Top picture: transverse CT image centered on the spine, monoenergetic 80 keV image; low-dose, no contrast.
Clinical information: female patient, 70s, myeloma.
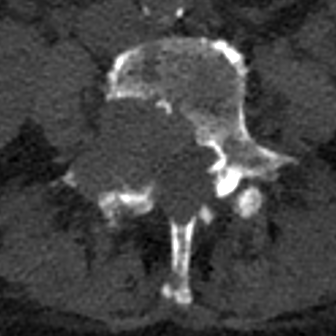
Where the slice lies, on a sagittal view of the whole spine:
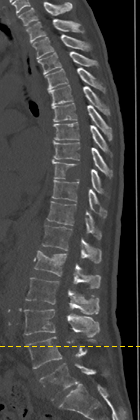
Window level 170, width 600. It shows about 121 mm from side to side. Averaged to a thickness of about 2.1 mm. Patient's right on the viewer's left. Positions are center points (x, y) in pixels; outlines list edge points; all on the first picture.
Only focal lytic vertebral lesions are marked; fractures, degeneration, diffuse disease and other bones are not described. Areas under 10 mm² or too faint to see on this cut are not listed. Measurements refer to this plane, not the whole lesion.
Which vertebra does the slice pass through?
This is L4.
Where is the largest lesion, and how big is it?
29 x 13 mm osteolytic lesion, outline (156, 95) (155, 106) (166, 115) (171, 112) (175, 103) (179, 104) (179, 109) (185, 118) (192, 122) (194, 139) (180, 139) (162, 134) (149, 124) (134, 120) (126, 112) (124, 102) (127, 97) (147, 100).
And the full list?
- 29 x 13 mm osteolytic lesion, outline (156, 95) (155, 106) (166, 115) (171, 112) (175, 103) (179, 104) (179, 109) (185, 118) (192, 122) (194, 139) (180, 139) (162, 134) (149, 124) (134, 120) (126, 112) (124, 102) (127, 97) (147, 100).
- 12 x 6 mm osteolytic lesion, at center (150, 64).